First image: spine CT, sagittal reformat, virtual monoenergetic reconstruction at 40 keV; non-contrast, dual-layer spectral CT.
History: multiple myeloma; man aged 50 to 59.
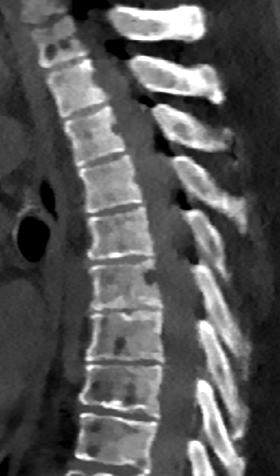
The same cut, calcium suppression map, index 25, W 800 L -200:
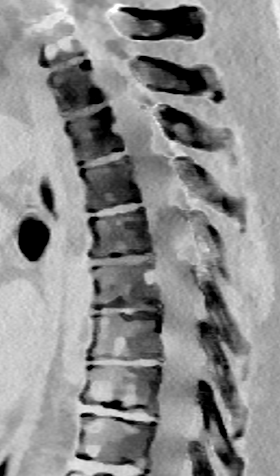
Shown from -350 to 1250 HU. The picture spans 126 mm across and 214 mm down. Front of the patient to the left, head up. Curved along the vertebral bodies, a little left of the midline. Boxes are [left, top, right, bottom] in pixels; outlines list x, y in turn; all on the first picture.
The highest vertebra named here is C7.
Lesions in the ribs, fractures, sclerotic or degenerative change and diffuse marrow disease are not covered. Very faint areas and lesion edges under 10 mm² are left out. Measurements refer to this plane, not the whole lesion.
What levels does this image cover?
The image shows C7 to T9.
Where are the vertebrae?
C7: [22, 0, 65, 22]
T1: [32, 5, 204, 67]
T2: [47, 55, 221, 116]
T3: [64, 104, 227, 164]
T4: [79, 155, 245, 229]
T5: [88, 208, 224, 270]
T6: [89, 260, 241, 354]
T7: [86, 312, 243, 436]
T8: [79, 365, 243, 475]
T9: [75, 413, 213, 475]
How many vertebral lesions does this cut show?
Ten focal lytic lesions.
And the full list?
Focal lytic lesion, 7 mm, seen as 2 separate areas, of which the first was measured, [45, 44, 55, 59] and [58, 39, 67, 47].
Focal lytic lesion, 5 mm, at [83, 130, 91, 138].
Focal lytic lesion, 5 mm, at [102, 277, 112, 285].
Focal lytic lesion, 6 mm, at [144, 272, 154, 284].
Focal lytic lesion, 9 mm, at [114, 337, 126, 354].
Focal lytic lesion, 11 mm, at [90, 381, 111, 400].
Focal lytic lesion, 10 mm, at [123, 383, 135, 405].
Focal lytic lesion, 6 mm, at [86, 445, 98, 455].
Focal lytic lesion, 5 mm, at [89, 423, 100, 431].
Focal lytic lesion, 5 mm, at [135, 459, 145, 467].